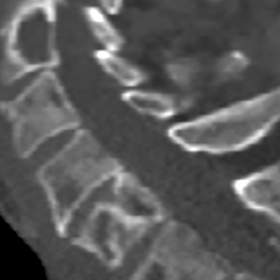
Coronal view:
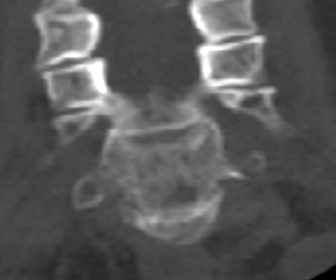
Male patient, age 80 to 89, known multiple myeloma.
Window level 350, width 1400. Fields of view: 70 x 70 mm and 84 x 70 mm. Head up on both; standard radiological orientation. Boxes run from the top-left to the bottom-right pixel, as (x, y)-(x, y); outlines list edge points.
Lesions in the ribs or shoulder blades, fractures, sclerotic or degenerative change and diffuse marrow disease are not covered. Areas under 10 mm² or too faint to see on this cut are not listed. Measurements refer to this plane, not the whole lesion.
Two enlarged CT reformats of a vertebra, sagittal then coronal, standard (polyenergetic) image; non-contrast, dual-layer spectral CT.
The pictures show the cervical and thoracic spine.
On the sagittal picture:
[{"label": "focal osteolytic lesion", "size": "1.3 x 0.8 cm", "location": "(17, 13)-(50, 63)"},
{"label": "focal osteolytic lesion", "size": "0.6 x 0.4 cm", "location": "(56, 185)-(78, 204)"},
{"label": "focal osteolytic lesion", "size": "1.0 x 0.4 cm", "location": "in 2 parts (size of the first), (95, 212)-(109, 250) and outline (129, 194) (135, 195) (151, 212) (137, 214) (126, 201)"},
{"label": "focal osteolytic lesion", "size": "partly shown", "location": "(145, 263)-(164, 279)"}]
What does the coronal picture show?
[{"label": "focal osteolytic lesion", "size": "0.8 x 0.5 cm", "location": "(165, 184)-(195, 205)"}]
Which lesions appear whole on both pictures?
The lesion at (56, 185)-(78, 204) (sagittal) is the one at (165, 184)-(195, 205) (coronal).